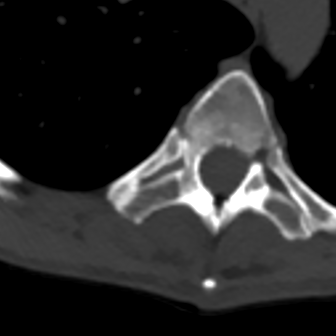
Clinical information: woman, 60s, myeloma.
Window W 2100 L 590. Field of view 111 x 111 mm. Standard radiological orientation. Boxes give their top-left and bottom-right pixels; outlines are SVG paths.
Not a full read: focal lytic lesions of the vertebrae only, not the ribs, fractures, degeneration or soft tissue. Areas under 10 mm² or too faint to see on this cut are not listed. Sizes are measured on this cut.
Axial CT slice, enlarged on the vertebra, 40 keV virtual monoenergetic image; low-dose technique without contrast.
Thoracic spine.
The slice cuts parts of T4 and T5.
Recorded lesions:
No focal lytic lesion is marked on this image.